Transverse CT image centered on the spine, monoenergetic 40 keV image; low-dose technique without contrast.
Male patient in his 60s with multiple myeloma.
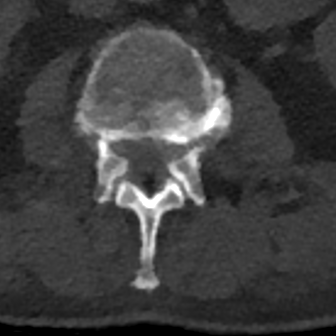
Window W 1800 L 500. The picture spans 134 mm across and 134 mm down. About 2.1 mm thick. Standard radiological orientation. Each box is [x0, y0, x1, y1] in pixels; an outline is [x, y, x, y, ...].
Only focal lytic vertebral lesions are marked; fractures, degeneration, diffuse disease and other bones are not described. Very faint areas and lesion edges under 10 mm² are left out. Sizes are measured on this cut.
Lumbar spine.
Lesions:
No lytic lesion was outlined on this cut.